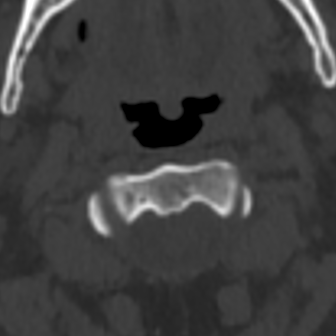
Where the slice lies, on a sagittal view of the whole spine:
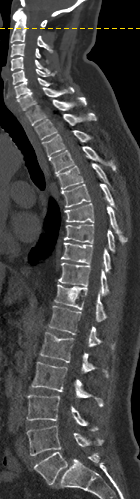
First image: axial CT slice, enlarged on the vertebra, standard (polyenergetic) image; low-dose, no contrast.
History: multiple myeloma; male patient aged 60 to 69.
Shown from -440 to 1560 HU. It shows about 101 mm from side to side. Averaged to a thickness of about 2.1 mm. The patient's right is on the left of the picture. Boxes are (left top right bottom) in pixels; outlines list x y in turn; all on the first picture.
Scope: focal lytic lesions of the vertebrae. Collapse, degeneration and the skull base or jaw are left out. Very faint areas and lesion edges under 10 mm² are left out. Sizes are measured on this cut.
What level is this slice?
Levels in the slice: C1 and C2.
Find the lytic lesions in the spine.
No lytic lesion is recorded on this cut.